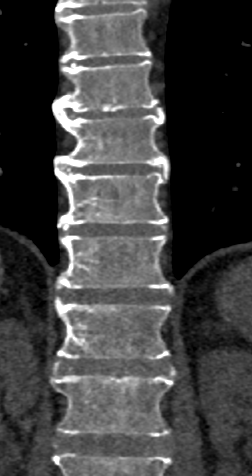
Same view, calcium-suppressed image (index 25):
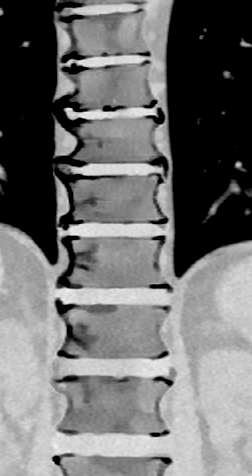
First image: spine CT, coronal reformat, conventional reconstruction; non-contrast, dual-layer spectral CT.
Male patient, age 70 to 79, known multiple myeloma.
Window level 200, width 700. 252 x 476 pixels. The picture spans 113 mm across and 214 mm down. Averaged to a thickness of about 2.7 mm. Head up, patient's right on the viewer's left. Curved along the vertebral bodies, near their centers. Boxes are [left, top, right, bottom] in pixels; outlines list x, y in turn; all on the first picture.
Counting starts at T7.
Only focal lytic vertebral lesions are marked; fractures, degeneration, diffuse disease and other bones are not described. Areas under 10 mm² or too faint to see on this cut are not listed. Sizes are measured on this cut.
Vertebrae in view: T7 to L3.
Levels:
T7: [57, 0, 144, 9]; T8: [57, 9, 150, 60]; T9: [53, 61, 156, 110]; T10: [55, 111, 168, 167]; T11: [55, 171, 167, 228]; T12: [57, 236, 172, 291]; L1: [56, 302, 170, 358]; L2: [51, 376, 172, 436]; L3: [53, 454, 170, 475]
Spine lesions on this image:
5 mm focal osteolytic lesion, at [111, 190, 118, 200].